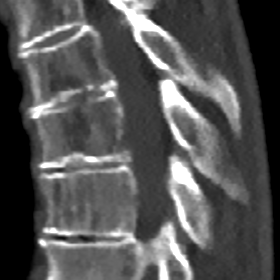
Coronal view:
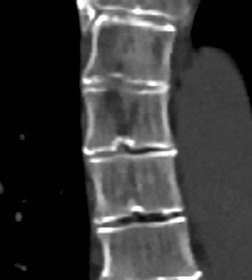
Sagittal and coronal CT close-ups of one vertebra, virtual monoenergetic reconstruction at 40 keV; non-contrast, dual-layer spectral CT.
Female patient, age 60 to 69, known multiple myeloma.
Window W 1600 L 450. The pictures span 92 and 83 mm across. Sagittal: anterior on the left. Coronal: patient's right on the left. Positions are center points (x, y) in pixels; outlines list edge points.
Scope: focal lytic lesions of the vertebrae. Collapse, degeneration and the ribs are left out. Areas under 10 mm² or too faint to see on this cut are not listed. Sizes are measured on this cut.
The pictures show the thoracic spine.
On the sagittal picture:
| Finding | Size | Location |
|---|---|---|
| osteolytic lesion | partly visible | center (51, 12) |
| osteolytic lesion | 12 by 6 mm | center (66, 84) |
| osteolytic lesion | 11 by 4 mm | center (88, 52) |
| osteolytic lesion | 14 by 9 mm | center (75, 130) |
| osteolytic lesion | 7 by 2 mm | center (56, 193) |
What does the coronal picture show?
| Label | Size on this cut | Position |
|---|---|---|
| osteolytic lesion | 6 by 2 mm | center (112, 65) |
| osteolytic lesion | 16 by 10 mm | center (119, 111) |
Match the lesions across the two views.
The lesion at center (66, 84) (sagittal) is the one at center (112, 65) (coronal): 11 mm front to back, 6 mm side to side, 6 mm tall.
Sagittal center (75, 130) matches coronal center (119, 111); AP 10 mm, transverse 11 mm, craniocaudal 15 mm.